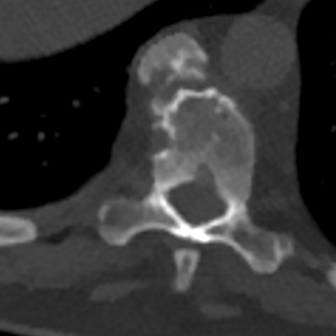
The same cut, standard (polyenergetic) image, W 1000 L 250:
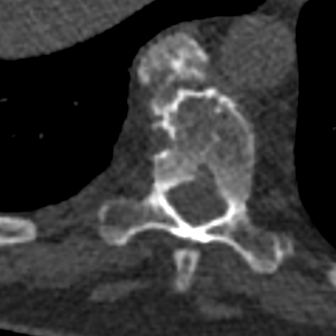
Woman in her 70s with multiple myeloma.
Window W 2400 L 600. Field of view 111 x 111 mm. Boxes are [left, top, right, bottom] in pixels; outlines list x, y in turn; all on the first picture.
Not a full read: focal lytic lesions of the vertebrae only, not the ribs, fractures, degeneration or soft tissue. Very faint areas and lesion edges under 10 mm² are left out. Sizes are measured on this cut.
Top picture: axial CT slice, enlarged on the vertebra, monoenergetic 40 keV image; unenhanced low-dose dual-energy scan.
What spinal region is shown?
The slice lies in the thoracic spine.
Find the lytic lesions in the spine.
7 x 3 mm osteolytic lesion, at [155, 129, 165, 148].